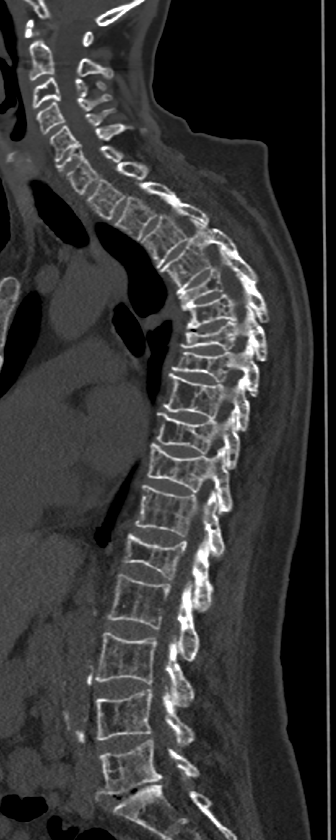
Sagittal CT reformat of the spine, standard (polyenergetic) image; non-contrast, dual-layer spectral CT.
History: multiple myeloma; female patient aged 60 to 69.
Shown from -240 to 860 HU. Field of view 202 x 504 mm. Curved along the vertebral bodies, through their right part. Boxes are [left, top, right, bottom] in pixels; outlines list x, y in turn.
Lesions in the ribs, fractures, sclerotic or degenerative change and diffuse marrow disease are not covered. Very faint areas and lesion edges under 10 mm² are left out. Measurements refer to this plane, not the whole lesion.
Vertebrae in view: C1 to L5.
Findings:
1.1 x 0.5 cm focal osteolytic lesion, at [35, 51, 47, 65].
1.3 x 0.6 cm focal osteolytic lesion, at [38, 83, 53, 99].
0.7 x 0.4 cm focal osteolytic lesion, at [74, 168, 80, 178].
0.9 x 0.5 cm focal osteolytic lesion, at [133, 210, 146, 221].
1.5 x 0.5 cm focal osteolytic lesion, at [152, 235, 164, 257].
0.5 x 0.3 cm focal osteolytic lesion, at [183, 265, 189, 271].
0.7 x 0.5 cm focal osteolytic lesion, at [207, 279, 215, 288].
1.2 x 0.9 cm focal osteolytic lesion, at [198, 306, 216, 321].
0.6 x 0.5 cm focal osteolytic lesion, in 3 parts (size of the first), [199, 359, 206, 368], [188, 361, 195, 368] and [211, 364, 216, 370].
2.0 x 1.6 cm focal osteolytic lesion, at [172, 382, 202, 408].
1.2 x 0.9 cm focal osteolytic lesion, in 3 parts (size of the first), [162, 422, 177, 441], [182, 431, 192, 441] and [196, 428, 202, 433].
2.5 x 1.0 cm focal osteolytic lesion, outline [166, 460, 170, 460, 174, 463, 186, 463, 186, 466, 188, 468, 192, 466, 192, 469, 187, 473, 188, 475, 184, 478, 178, 477, 178, 472, 180, 470, 178, 466, 171, 466, 167, 471, 163, 473, 161, 473, 160, 469, 158, 468, 153, 474, 152, 471, 154, 467, 156, 465, 161, 467, 167, 462].
1.8 x 0.8 cm focal osteolytic lesion, in 3 parts (size of the first), [166, 499, 179, 527], [146, 510, 162, 526] and [149, 494, 154, 506].
1.2 x 0.9 cm focal osteolytic lesion, at [133, 544, 149, 559].
3.0 x 1.9 cm focal osteolytic lesion, outline [131, 584, 134, 584, 138, 591, 142, 591, 145, 587, 149, 587, 154, 591, 159, 588, 161, 589, 163, 593, 161, 606, 152, 609, 156, 611, 157, 616, 151, 614, 150, 604, 152, 597, 148, 595, 143, 599, 143, 610, 139, 614, 138, 607, 141, 600, 144, 598, 140, 592, 136, 594, 135, 600, 128, 613, 118, 613, 116, 608, 123, 590].
1.4 x 0.8 cm focal osteolytic lesion, in 4 parts (size of the first), [123, 644, 136, 664], [103, 665, 117, 676], [107, 656, 115, 662] and [107, 639, 114, 647].
2.1 x 1.0 cm focal osteolytic lesion, in 2 parts (size of the first), outline [103, 702, 110, 702, 114, 705, 114, 715, 112, 717, 112, 723, 115, 725, 122, 725, 125, 729, 112, 732, 108, 731, 107, 725, 103, 719] and [118, 701, 126, 721].
1.4 x 0.5 cm focal osteolytic lesion, at [110, 757, 118, 778].